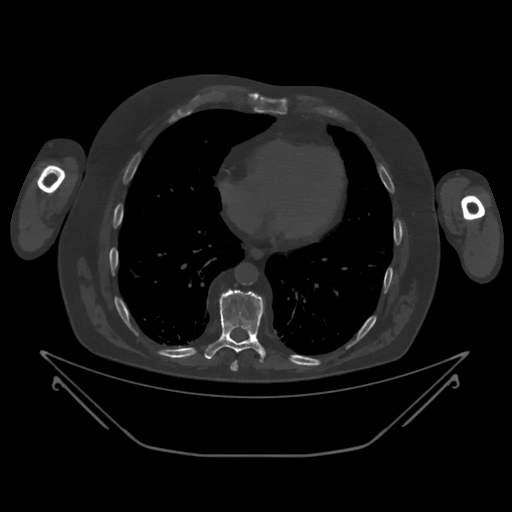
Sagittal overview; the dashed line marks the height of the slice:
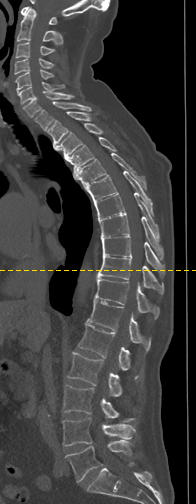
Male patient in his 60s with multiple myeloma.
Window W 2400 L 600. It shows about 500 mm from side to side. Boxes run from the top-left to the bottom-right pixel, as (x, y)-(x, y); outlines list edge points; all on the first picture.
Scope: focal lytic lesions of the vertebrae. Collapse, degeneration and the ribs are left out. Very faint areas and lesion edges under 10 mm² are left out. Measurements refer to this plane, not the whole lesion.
Top picture: axial CT slice of the trunk, 40 keV virtual monoenergetic image; non-contrast, dual-layer spectral CT.
The slice cuts parts of T9 and T10.
Spine lesions on this image:
16 x 8 mm osteolytic lesion, at (245, 298)-(253, 314).
Summary: one osteolytic lesion.